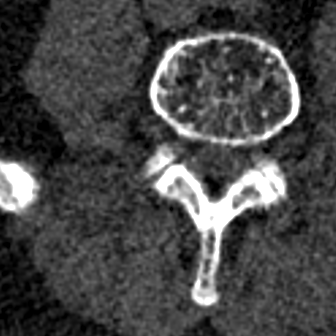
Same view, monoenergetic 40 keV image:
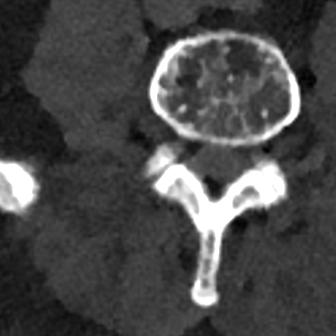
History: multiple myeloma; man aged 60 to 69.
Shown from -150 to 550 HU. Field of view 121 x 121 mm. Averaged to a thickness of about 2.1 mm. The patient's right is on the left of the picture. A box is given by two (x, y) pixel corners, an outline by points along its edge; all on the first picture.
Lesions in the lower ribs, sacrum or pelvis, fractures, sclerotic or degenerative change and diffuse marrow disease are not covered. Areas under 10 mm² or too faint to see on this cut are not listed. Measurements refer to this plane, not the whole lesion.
First image: transverse CT image centered on the spine, conventional reconstruction; low-dose technique without contrast.
Lumbar spine.
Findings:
- Focal osteolytic lesion, 36 mm, seen as 3 separate areas, of which the first was measured, outline (211, 40) (218, 46) (218, 53) (214, 57) (199, 59) (201, 71) (196, 86) (207, 93) (214, 107) (222, 104) (229, 106) (223, 123) (228, 131) (234, 133) (233, 136) (217, 136) (211, 130) (211, 109) (206, 104) (196, 111) (198, 127) (191, 121) (179, 120) (179, 115) (186, 111) (185, 104) (174, 111) (167, 104) (169, 96) (179, 96) (183, 89) (176, 81) (181, 75) (179, 58) (190, 58) (195, 48), (246, 77)-(288, 131) and (219, 39)-(261, 95).